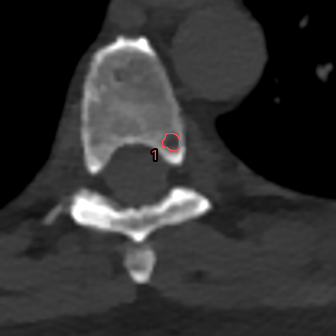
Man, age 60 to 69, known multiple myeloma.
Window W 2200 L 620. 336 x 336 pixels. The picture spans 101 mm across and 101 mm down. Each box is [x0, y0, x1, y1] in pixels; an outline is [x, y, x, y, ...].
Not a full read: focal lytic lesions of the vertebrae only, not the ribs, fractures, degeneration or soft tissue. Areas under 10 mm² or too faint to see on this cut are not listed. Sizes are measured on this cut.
Axial CT of the spine, zoomed in, monoenergetic 40 keV image; non-contrast, dual-layer spectral CT.
Region: thoracic spine.
Levels in the slice: T5 and T6.
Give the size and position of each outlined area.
1. 5 x 4 mm focal osteolytic lesion, at [163, 134, 178, 149].